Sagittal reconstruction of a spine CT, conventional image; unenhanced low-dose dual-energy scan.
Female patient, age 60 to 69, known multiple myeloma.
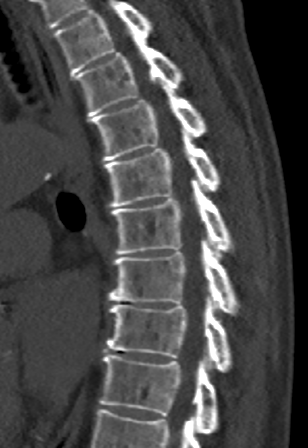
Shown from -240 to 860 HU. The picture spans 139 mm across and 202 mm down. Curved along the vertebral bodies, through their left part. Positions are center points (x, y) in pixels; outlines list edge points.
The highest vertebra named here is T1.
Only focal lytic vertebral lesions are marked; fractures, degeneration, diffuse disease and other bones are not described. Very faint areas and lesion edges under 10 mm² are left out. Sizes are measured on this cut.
The image shows T1 to T10.
Recorded lesions:
5 by 4 mm osteolytic lesion, at center (139, 185). Osteolytic lesion, 9 by 4 mm, at center (149, 226). Osteolytic lesion, 12 by 4 mm, at center (137, 282). 6 by 3 mm osteolytic lesion, at center (144, 392).
Summary: four osteolytic lesions. The largest measures 12 by 4 mm.